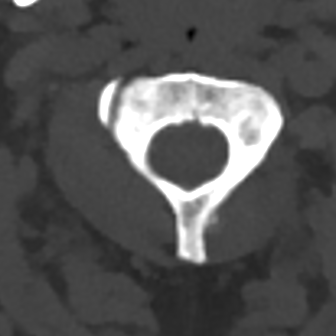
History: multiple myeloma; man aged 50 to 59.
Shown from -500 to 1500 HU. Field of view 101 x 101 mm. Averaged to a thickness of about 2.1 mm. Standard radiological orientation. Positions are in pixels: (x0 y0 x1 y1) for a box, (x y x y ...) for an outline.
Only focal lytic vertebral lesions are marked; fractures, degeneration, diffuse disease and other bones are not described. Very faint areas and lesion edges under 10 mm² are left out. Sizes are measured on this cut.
Transverse CT image centered on the spine, 40 keV virtual monoenergetic image; non-contrast, dual-layer spectral CT.
Levels in the slice: C1 and C2.
C2 lies at (114 74 283 262).
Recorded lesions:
No focal lytic lesion is marked on this image.